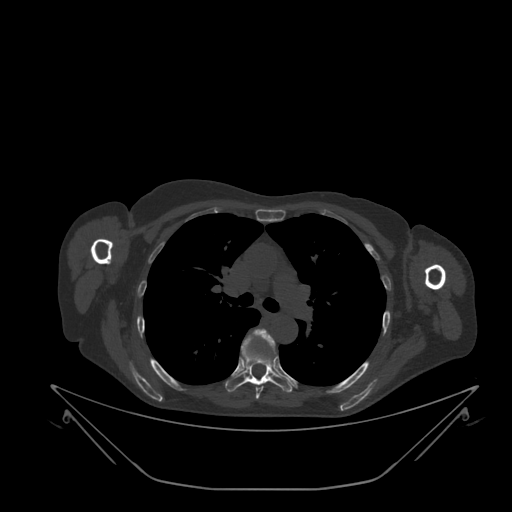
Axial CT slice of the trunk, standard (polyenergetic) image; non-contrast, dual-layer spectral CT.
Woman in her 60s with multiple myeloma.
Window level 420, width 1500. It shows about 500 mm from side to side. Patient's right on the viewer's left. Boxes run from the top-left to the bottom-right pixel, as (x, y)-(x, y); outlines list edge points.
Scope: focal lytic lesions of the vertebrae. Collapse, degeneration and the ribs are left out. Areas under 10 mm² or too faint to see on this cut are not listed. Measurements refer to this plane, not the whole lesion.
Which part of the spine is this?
The slice lies in the thoracic spine.
Levels in the slice: T6 and T7.
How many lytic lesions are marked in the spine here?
No lytic lesion is recorded on this cut.